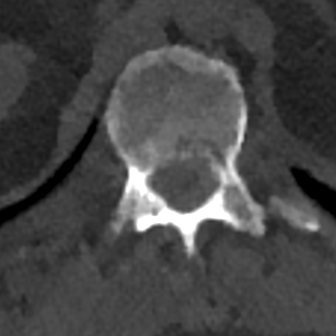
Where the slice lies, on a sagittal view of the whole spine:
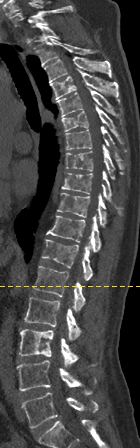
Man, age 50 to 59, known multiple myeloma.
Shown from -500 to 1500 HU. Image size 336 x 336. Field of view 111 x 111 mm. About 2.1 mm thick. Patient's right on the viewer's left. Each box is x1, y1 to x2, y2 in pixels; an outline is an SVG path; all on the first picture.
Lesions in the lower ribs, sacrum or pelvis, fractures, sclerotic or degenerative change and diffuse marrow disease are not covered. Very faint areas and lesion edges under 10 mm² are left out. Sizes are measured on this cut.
Top picture: spine CT, axial close-up, monoenergetic 40 keV image; unenhanced low-dose dual-energy scan.
This is L1.
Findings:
| Label | Size on this cut | Position |
|---|---|---|
| osteolytic lesion | 10 x 3 mm | in 2 parts (size of the first), x1=203 y1=140 x2=222 y2=162 and x1=176 y1=137 x2=189 y2=150 |